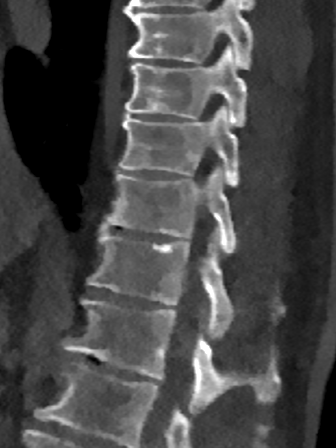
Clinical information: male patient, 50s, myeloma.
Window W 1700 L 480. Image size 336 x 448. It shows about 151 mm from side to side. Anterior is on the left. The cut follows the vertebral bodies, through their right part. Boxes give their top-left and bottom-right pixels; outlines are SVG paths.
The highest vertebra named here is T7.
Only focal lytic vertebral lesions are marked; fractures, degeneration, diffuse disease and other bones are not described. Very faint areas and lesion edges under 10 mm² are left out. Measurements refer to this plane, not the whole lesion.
Spine CT, sagittal reformat, monoenergetic 40 keV image; low-dose technique without contrast.
The image shows T7 to L3.
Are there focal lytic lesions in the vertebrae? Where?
- Focal lytic lesion, 14 by 10 mm, outline M172 73H184L189 79L191 83L186 86V90L189 92L188 95L182 97L183 92L178 85H163L167 79L166 75Z.